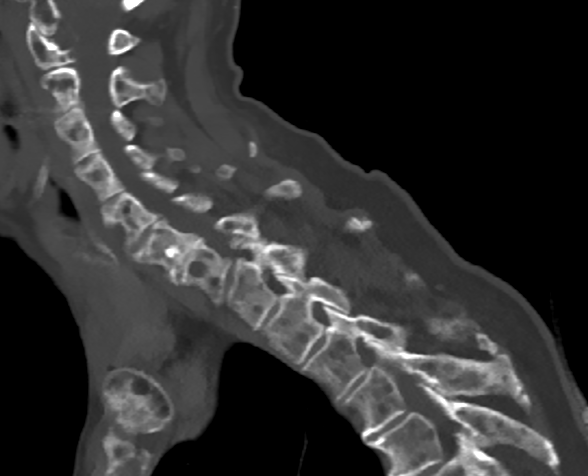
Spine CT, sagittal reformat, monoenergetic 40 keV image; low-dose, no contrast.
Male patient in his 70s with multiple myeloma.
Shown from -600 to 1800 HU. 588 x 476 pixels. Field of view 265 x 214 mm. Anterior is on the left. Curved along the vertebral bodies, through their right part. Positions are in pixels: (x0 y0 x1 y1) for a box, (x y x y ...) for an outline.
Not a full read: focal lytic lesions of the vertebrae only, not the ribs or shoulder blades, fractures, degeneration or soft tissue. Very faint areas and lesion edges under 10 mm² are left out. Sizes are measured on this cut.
Levels shown: C1 to T6.
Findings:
| Label | Size on this cut | Position |
|---|---|---|
| lytic lesion | 0.9 x 0.4 cm | (33 43 45 60) |
| lytic lesion | 1.2 x 0.4 cm | (48 79 73 88) |
| lytic lesion | 0.5 x 0.4 cm | (92 172 101 180) |
| lytic lesion | 1.3 x 0.4 cm | (123 201 135 228) |
| lytic lesion | 0.9 x 0.8 cm | (189 261 205 277) |
| lytic lesion | 0.5 x 0.3 cm | (211 278 218 287) |
| lytic lesion | 0.4 x 0.3 cm | (254 305 261 312) |
| lytic lesion | 1.1 x 0.9 cm | (329 339 353 362) |
| lytic lesion | 0.5 x 0.4 cm | (378 403 388 413) |
| lytic lesion | 0.5 x 0.3 cm | (422 432 433 438) |